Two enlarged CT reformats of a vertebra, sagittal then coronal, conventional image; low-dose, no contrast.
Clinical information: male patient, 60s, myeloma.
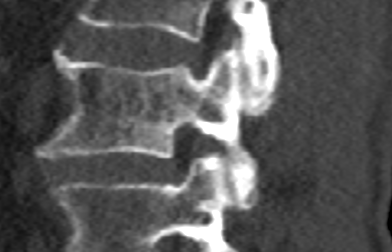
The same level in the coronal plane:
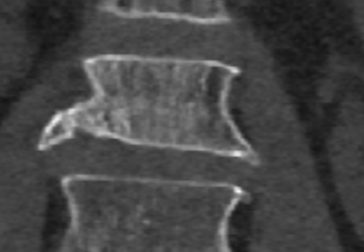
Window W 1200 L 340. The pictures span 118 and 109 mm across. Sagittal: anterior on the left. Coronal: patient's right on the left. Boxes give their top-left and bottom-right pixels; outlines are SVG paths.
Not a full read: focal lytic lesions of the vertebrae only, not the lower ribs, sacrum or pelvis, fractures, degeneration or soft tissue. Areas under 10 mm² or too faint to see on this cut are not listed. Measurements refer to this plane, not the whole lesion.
Region: lumbar spine.
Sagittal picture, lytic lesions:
- 14 mm lytic lesion, at x1=79 y1=68 x2=101 y2=113; mean about 0 HU.
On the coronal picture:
13 mm lytic lesion, at x1=202 y1=67 x2=220 y2=111; mean about 0 HU.
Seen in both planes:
Sagittal x1=79 y1=68 x2=101 y2=113 matches coronal x1=202 y1=67 x2=220 y2=111; AP 7 mm, transverse 6 mm, craniocaudal 14 mm.